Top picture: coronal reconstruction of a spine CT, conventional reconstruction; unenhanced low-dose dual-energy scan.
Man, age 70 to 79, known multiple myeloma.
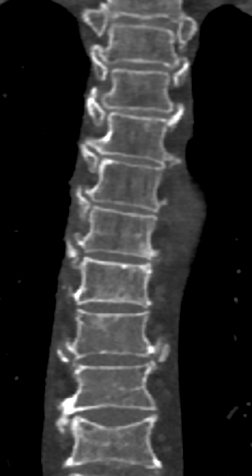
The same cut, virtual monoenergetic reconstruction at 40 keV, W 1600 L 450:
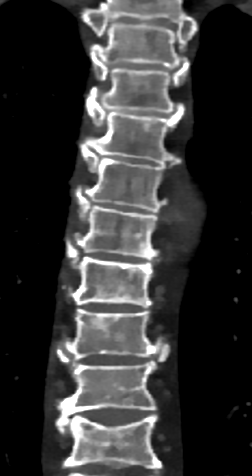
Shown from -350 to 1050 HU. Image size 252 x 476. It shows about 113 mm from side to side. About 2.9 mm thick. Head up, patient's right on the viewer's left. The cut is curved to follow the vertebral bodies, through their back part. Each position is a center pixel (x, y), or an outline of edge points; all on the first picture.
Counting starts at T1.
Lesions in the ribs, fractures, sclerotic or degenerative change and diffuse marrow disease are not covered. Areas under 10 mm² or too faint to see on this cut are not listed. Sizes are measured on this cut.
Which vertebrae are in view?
Vertebrae in view: T1 to T10.
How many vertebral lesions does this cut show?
One lytic lesion.
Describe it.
Lytic lesion, 8 by 4 mm, at center (151, 41).